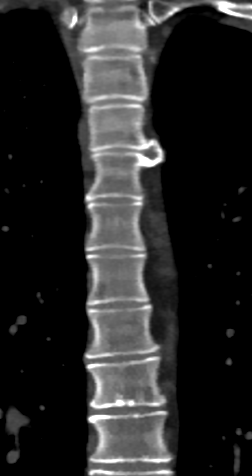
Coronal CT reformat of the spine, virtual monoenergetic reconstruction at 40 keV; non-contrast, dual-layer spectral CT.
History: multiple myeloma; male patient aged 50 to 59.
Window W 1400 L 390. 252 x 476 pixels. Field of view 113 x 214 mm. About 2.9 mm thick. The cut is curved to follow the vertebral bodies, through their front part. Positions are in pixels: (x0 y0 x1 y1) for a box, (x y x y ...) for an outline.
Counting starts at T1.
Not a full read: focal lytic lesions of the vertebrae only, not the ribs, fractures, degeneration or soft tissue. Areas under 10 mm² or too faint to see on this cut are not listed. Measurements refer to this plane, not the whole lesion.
The image shows T1 to T10.
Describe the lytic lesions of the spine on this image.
14 by 7 mm focal osteolytic lesion, in 2 parts (size of the first), (93 2 121 17) and (116 11 131 19).
6 by 3 mm focal osteolytic lesion, at (130 69 137 79).
6 by 5 mm focal osteolytic lesion, at (125 387 135 398).
6 by 4 mm focal osteolytic lesion, at (143 386 152 399).